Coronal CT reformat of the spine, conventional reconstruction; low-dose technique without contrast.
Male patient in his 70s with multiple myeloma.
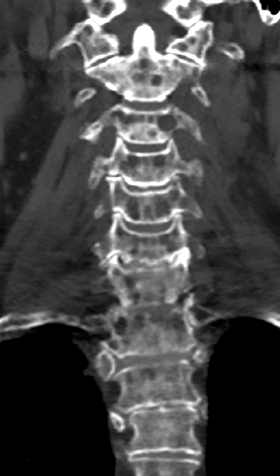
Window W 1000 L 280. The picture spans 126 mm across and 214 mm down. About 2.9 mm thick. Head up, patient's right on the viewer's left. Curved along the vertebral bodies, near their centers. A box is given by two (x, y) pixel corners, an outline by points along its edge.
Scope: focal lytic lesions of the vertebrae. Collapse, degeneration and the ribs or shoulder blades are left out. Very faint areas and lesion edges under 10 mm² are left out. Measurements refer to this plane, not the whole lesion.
The image shows C1 to T4.
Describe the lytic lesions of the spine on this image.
[{"label": "osteolytic lesion", "size": "5 x 4 mm", "location": "in 2 parts (size of the first), (151, 75)-(161, 84) and (140, 59)-(148, 68)"},
{"label": "osteolytic lesion", "size": "11 x 5 mm", "location": "(112, 111)-(135, 124)"},
{"label": "osteolytic lesion", "size": "8 x 7 mm", "location": "(158, 114)-(174, 130)"},
{"label": "osteolytic lesion", "size": "9 x 5 mm", "location": "(121, 156)-(139, 168)"},
{"label": "osteolytic lesion", "size": "6 x 5 mm", "location": "(153, 156)-(164, 166)"},
{"label": "osteolytic lesion", "size": "19 x 9 mm", "location": "in 2 parts (size of the first), outline (174, 190) (178, 192) (178, 196) (176, 200) (169, 202) (170, 207) (167, 213) (161, 215) (143, 213) (143, 210) (146, 207) (152, 209) (155, 207) (156, 197) (160, 196) (167, 200) and (127, 198)-(139, 219)"},
{"label": "osteolytic lesion", "size": "5 x 3 mm", "location": "(117, 228)-(126, 235)"},
{"label": "osteolytic lesion", "size": "9 x 5 mm", "location": "(160, 235)-(174, 250)"},
{"label": "osteolytic lesion", "size": "6 x 4 mm", "location": "(124, 276)-(133, 287)"},
{"label": "osteolytic lesion", "size": "5 x 3 mm", "location": "(132, 293)-(139, 303)"},
{"label": "osteolytic lesion", "size": "13 x 6 mm", "location": "(114, 317)-(128, 344)"},
{"label": "osteolytic lesion", "size": "14 x 8 mm", "location": "in 2 parts (size of the first), (156, 315)-(185, 331) and (135, 315)-(144, 325)"},
{"label": "osteolytic lesion", "size": "partly shown", "location": "(145, 462)-(157, 475)"}]